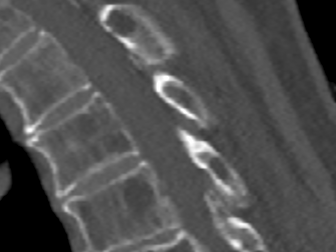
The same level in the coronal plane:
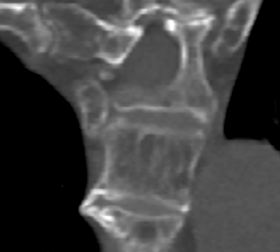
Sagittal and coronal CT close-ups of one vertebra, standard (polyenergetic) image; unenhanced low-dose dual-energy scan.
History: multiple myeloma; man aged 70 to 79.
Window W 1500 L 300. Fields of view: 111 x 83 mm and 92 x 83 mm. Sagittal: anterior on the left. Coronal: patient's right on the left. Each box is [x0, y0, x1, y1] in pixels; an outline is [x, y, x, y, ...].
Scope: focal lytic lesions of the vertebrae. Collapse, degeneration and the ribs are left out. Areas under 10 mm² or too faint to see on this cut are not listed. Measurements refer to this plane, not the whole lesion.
Thoracic spine.
Centered on T5. Neighbors in view: T3, T4, T6 and T7.
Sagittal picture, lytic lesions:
[{"label": "focal lytic lesion", "size": "partly visible", "location": "[0, 7, 14, 20]"},
{"label": "focal lytic lesion", "size": "1.1 x 0.8 cm", "location": "outline [35, 79, 52, 88, 52, 101, 38, 113, 29, 109, 29, 101, 35, 95, 31, 88, 32, 81]", "density": "mean about 20 HU"},
{"label": "focal lytic lesion", "size": "0.9 x 0.6 cm", "location": "outline [117, 10, 123, 11, 134, 21, 133, 30, 123, 33, 113, 24, 111, 17]", "density": "mean about -50 HU"},
{"label": "focal lytic lesion", "size": "1.0 x 0.8 cm", "location": "seen as 2 separate areas, of which the first was measured, outline [80, 116, 92, 117, 96, 125, 96, 130, 86, 142, 79, 141, 68, 128] and outline [110, 134, 124, 136, 129, 143, 125, 151, 109, 150, 103, 138]", "density": "mean about 0 HU"},
{"label": "focal lytic lesion", "size": "1.3 x 1.0 cm", "location": "seen as 2 separate areas, of which the first was measured, outline [130, 178, 141, 178, 149, 185, 153, 193, 152, 203, 141, 216, 134, 215, 124, 199, 124, 182] and outline [81, 201, 90, 205, 91, 214, 99, 222, 99, 233, 104, 242, 101, 249, 95, 249, 88, 225, 80, 216, 77, 204]", "density": "mean about -40 HU"},
{"label": "focal lytic lesion", "size": "partly visible", "location": "[169, 242, 191, 251]"}]
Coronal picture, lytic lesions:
[{"label": "focal lytic lesion", "size": "0.8 x 0.6 cm", "location": "seen as 3 separate areas, of which the first was measured, outline [185, 144, 193, 154, 190, 160, 187, 162, 180, 157, 178, 163, 175, 166, 172, 165, 168, 158, 168, 151, 172, 147, 179, 148], outline [146, 136, 153, 136, 160, 140, 160, 143, 152, 148, 148, 162, 141, 160, 141, 143] and [170, 169, 187, 188]"},
{"label": "focal lytic lesion", "size": "0.7 x 0.6 cm", "location": "outline [141, 222, 149, 222, 154, 227, 155, 235, 151, 240, 142, 239, 135, 234, 135, 228]"}]